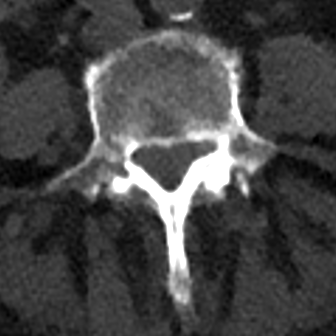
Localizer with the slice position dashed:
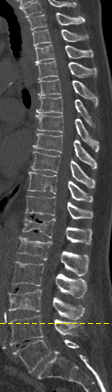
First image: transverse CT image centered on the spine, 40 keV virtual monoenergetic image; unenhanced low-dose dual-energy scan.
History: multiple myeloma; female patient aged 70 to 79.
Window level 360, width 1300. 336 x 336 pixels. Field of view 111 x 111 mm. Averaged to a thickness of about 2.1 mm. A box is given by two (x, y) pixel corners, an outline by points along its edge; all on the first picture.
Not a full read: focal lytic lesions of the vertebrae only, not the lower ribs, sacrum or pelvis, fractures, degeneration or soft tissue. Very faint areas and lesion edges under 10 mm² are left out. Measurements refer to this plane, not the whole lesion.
Level: L4.
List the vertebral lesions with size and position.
0.9 x 0.6 cm lytic lesion, at (150, 115)-(172, 136).
Total: one lytic lesion.